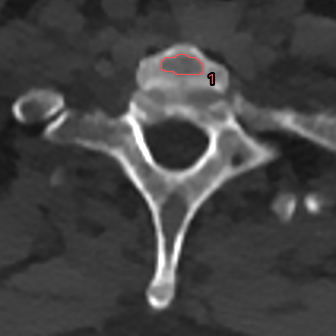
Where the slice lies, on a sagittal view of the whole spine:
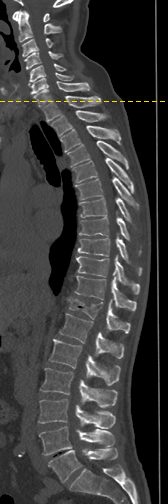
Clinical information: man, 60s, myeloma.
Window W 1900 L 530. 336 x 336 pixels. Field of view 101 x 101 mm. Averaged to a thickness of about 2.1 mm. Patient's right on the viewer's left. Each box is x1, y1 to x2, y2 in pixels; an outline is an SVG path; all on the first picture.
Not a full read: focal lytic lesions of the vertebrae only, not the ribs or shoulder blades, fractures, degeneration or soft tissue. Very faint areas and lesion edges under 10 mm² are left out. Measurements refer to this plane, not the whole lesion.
First image: transverse CT image centered on the spine, 40 keV virtual monoenergetic image; low-dose, no contrast.
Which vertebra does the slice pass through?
Levels in the slice: C7, T1 and T2.
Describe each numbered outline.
1. 12 by 6 mm focal osteolytic lesion, outline M179 55L196 59L201 64L202 71L177 73L162 68V62L166 58H175Z.